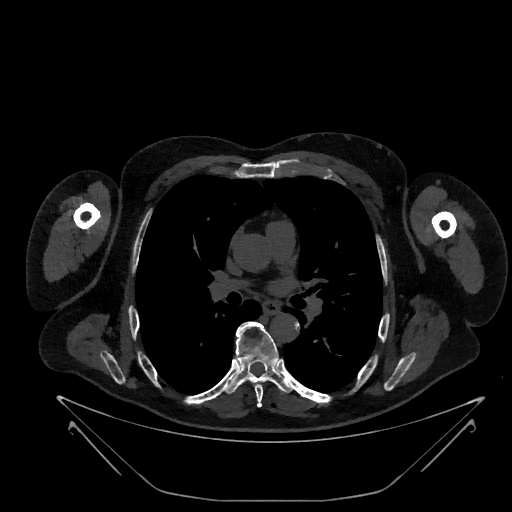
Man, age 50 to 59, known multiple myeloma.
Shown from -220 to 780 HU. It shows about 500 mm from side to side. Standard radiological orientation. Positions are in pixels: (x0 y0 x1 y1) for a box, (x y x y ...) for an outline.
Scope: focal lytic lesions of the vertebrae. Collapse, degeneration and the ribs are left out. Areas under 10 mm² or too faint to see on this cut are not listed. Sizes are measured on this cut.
Axial CT slice of the trunk, virtual monoenergetic reconstruction at 40 keV; non-contrast, dual-layer spectral CT.
The slice lies in the thoracic spine.
Levels in the slice: T7 and T8.
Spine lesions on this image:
- 12 mm lytic lesion, at (242 363 247 374).
- 19 mm lytic lesion, at (243 327 262 341).
- 6 mm lytic lesion, at (252 357 256 360).